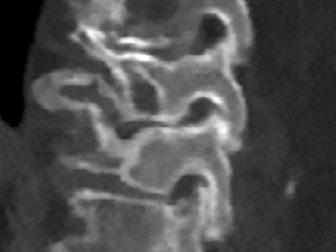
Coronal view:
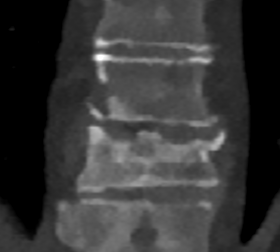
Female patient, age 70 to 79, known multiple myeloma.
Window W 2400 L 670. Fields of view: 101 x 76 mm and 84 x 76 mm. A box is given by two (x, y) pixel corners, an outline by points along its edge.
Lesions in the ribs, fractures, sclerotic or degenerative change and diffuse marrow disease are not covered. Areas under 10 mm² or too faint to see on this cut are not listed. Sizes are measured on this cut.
Spine CT, one level in sagittal and coronal reformats, virtual monoenergetic reconstruction at 40 keV; non-contrast, dual-layer spectral CT.
The pictures show the thoracic spine.
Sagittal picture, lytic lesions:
| Finding | Size | Location |
|---|---|---|
| focal osteolytic lesion | 11 x 7 mm | (132, 83)-(157, 113) |
| focal osteolytic lesion | 10 x 6 mm | (67, 133)-(97, 154) |
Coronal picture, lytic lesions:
| Label | Size on this cut | Position |
|---|---|---|
| focal osteolytic lesion | 11 x 6 mm | (88, 83)-(107, 117) |
| focal osteolytic lesion | 5 x 3 mm | (165, 67)-(179, 78) |
| focal osteolytic lesion | 8 x 2 mm | (109, 133)-(135, 138) |
| focal osteolytic lesion | 5 x 3 mm | (184, 165)-(200, 174) |
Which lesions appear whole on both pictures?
The lesion at (132, 83)-(157, 113) (sagittal) is the one at (88, 83)-(107, 117) (coronal): 8 mm front to back, 6 mm side to side, 10 mm tall.